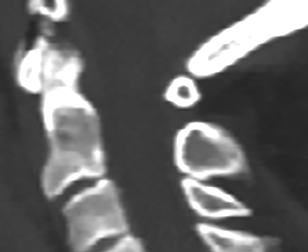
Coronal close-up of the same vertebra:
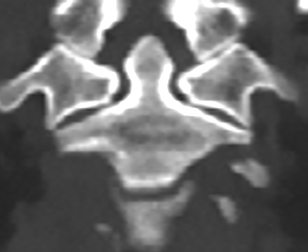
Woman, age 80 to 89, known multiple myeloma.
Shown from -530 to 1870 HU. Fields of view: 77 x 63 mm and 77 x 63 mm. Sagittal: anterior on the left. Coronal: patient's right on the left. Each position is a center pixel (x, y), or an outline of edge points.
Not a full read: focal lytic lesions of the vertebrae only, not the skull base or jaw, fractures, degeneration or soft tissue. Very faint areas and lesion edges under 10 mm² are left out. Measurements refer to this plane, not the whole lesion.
Spine CT, one level in sagittal and coronal reformats, 40 keV virtual monoenergetic image; unenhanced low-dose dual-energy scan.
Cervical spine.
The pictures are centered on C2. Also in view: C1, C3 and C4.
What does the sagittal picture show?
No focal lytic lesion is marked on this image.
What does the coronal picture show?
No focal lytic lesion is marked on this image.